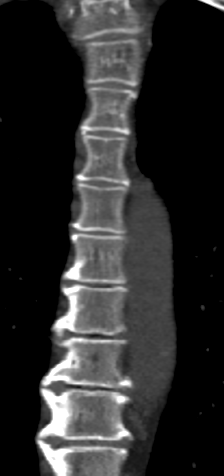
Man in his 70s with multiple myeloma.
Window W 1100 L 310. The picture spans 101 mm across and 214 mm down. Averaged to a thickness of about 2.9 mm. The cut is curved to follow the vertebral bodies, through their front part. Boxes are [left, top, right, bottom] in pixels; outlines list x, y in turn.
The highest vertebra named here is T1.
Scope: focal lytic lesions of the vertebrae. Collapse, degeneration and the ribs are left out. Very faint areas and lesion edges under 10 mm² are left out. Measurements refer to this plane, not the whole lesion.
Spine CT, coronal reformat, conventional reconstruction; non-contrast, dual-layer spectral CT.
The image shows T1 to T10.
Levels:
T1: [73, 0, 140, 37]; T2: [85, 39, 139, 85]; T3: [81, 87, 135, 133]; T4: [77, 135, 128, 184]; T5: [73, 184, 126, 232]; T6: [64, 233, 126, 283]; T7: [53, 286, 126, 335]; T8: [42, 338, 130, 386]; T9: [38, 390, 130, 439]; T10: [38, 441, 126, 475]
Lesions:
[{"label": "lytic lesion", "size": "5 by 4 mm", "location": "[118, 10, 126, 20]"},
{"label": "lytic lesion", "size": "4 by 3 mm", "location": "[92, 355, 98, 363]"}]